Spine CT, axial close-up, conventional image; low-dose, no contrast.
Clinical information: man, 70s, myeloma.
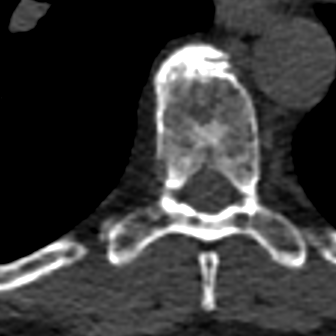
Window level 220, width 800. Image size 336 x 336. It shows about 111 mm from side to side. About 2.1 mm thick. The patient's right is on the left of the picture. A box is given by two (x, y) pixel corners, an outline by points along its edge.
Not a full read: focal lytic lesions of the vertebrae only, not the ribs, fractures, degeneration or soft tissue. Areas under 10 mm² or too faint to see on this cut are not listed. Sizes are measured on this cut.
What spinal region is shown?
The slice lies in the thoracic spine.
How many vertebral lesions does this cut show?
Two osteolytic lesions.
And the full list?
Osteolytic lesion, 5 x 3 mm, at (157, 160)-(165, 173).
Osteolytic lesion, 10 x 7 mm, at (185, 103)-(212, 123).